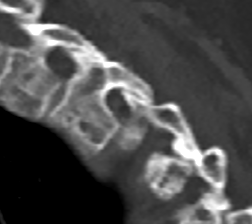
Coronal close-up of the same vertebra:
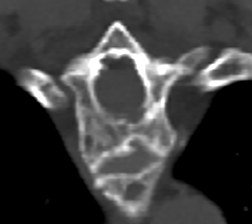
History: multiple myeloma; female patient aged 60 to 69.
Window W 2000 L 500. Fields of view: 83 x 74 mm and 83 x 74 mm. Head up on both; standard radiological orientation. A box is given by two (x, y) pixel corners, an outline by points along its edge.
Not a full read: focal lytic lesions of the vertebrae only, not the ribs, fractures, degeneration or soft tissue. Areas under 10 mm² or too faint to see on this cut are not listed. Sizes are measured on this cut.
Two enlarged CT reformats of a vertebra, sagittal then coronal, monoenergetic 40 keV image; unenhanced low-dose dual-energy scan.
The pictures show the thoracic spine.
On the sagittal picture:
- Focal lytic lesion, 10 by 5 mm, outline (13, 90) (20, 90) (29, 98) (39, 100) (40, 104) (31, 110) (19, 107) (18, 103) (21, 100) (12, 93).
- Focal lytic lesion, 9 by 4 mm, at (80, 121)-(99, 141).
- Focal lytic lesion, 8 by 5 mm, at (82, 77)-(102, 92).
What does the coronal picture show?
Focal lytic lesion, 5 by 3 mm, at (85, 135)-(93, 149).
Focal lytic lesion, 8 by 6 mm, outline (134, 182) (144, 185) (144, 190) (137, 199) (124, 199) (123, 191).
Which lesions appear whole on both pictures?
Sagittal (80, 121)-(99, 141) matches coronal (85, 135)-(93, 149).